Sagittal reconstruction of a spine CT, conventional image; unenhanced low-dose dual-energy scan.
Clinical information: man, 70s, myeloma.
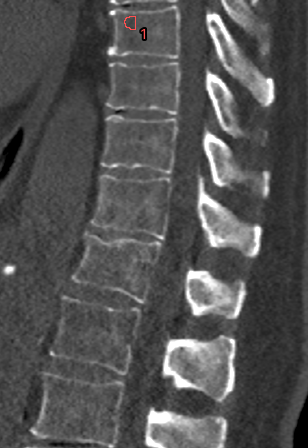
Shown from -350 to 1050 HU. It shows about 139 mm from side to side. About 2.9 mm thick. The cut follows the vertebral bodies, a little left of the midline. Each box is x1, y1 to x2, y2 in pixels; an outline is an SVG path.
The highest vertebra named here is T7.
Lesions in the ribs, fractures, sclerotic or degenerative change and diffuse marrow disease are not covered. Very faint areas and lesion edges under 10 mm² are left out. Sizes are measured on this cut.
Vertebrae in view: T7 to L2.
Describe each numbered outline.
1. Focal lytic lesion, 6 mm, at x1=125 y1=17 x2=134 y2=28.